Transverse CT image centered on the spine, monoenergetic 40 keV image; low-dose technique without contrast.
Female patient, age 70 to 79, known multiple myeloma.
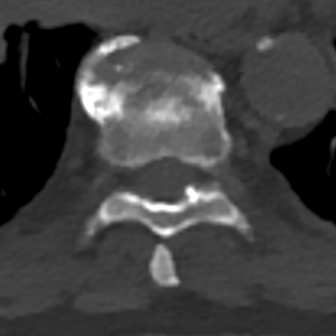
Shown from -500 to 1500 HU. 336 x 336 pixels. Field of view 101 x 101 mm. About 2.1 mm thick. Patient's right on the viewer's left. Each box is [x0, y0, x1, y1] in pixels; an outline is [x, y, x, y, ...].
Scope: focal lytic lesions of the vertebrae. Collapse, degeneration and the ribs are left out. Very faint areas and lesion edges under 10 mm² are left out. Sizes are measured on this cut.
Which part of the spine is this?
Region: thoracic spine.
The vertebra's cross-section is at [78, 76, 246, 237].
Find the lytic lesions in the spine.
No lytic lesion is recorded on this cut.